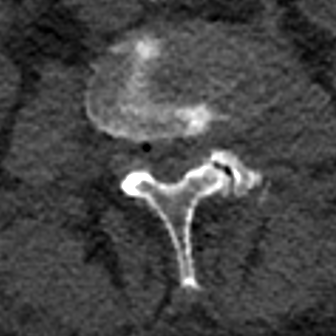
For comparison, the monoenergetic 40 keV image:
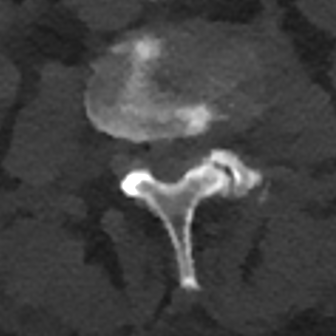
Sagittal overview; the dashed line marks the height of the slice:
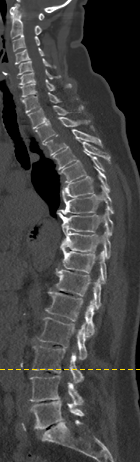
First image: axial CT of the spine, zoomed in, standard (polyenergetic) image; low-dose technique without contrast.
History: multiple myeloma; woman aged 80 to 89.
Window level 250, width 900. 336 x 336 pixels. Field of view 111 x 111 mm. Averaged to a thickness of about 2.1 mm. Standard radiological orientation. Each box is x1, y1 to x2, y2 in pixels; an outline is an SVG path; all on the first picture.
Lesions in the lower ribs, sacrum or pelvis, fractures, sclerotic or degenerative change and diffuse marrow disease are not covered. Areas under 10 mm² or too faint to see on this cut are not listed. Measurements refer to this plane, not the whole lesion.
The slice cuts parts of L3 and L4.
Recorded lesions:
No lytic lesion was outlined on this cut.